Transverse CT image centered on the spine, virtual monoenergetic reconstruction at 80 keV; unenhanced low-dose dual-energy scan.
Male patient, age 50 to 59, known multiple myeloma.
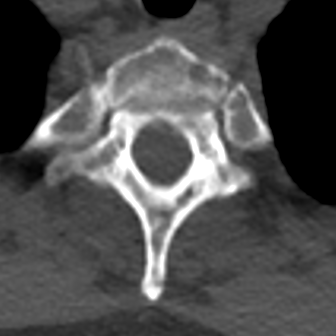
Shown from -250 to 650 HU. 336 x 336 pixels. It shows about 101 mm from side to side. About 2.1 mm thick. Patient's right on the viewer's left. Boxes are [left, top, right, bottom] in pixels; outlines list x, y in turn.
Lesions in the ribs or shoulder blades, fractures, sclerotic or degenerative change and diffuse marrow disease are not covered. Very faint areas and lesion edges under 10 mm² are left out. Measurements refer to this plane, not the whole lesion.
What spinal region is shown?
Region: thoracic spine.
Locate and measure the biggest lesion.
Focal osteolytic lesion, 11 mm, seen as 2 separate areas, of which the first was measured, [137, 49, 172, 67] and [189, 65, 220, 83].